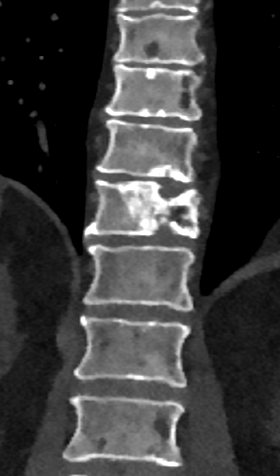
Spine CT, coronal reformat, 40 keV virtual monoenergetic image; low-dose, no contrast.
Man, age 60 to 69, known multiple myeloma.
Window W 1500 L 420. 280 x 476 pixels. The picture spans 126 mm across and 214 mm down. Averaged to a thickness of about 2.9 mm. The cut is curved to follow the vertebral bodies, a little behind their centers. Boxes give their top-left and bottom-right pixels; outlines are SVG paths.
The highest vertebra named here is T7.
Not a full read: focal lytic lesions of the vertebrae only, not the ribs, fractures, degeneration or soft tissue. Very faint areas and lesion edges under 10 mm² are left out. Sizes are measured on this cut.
Vertebrae in view: T7 to L2.
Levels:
T7: x1=117 y1=0 x2=198 y2=10
T8: x1=113 y1=15 x2=203 y2=65
T9: x1=105 y1=66 x2=201 y2=119
T10: x1=96 y1=120 x2=195 y2=181
T11: x1=85 y1=181 x2=199 y2=237
T12: x1=83 y1=245 x2=194 y2=310
L1: x1=74 y1=317 x2=190 y2=386
L2: x1=63 y1=396 x2=183 y2=466
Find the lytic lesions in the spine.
[{"label": "osteolytic lesion", "size": "0.8 x 0.7 cm", "location": "x1=143 y1=40 x2=159 y2=57"},
{"label": "osteolytic lesion", "size": "0.8 x 0.5 cm", "location": "in 2 parts (size of the first), x1=178 y1=92 x2=190 y2=107 and x1=182 y1=76 x2=192 y2=87"},
{"label": "osteolytic lesion", "size": "1.0 x 0.8 cm", "location": "x1=169 y1=137 x2=188 y2=158"},
{"label": "osteolytic lesion", "size": "1.0 x 0.7 cm", "location": "x1=171 y1=207 x2=190 y2=226"},
{"label": "osteolytic lesion", "size": "0.5 x 0.3 cm", "location": "x1=98 y1=438 x2=105 y2=449"},
{"label": "osteolytic lesion", "size": "1.2 x 0.7 cm", "location": "x1=154 y1=413 x2=168 y2=440"}]